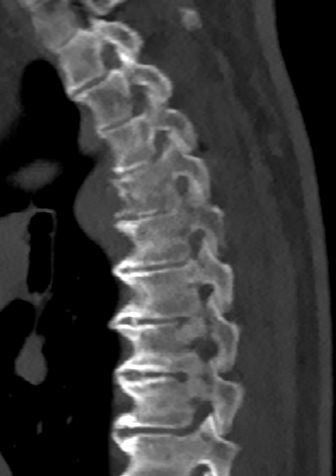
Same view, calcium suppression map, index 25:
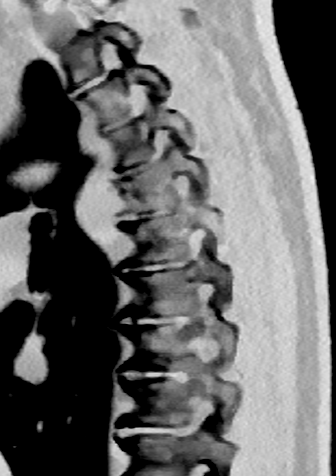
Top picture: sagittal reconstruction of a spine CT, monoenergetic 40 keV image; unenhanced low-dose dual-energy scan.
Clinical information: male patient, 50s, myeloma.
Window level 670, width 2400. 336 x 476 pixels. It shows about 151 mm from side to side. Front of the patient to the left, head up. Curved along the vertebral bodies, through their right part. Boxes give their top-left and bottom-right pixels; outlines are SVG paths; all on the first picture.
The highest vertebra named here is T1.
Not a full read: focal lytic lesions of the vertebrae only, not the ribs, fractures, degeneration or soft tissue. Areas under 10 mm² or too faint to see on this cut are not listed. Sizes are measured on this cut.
Vertebrae in view: T1 to T10.
Levels:
T1: x1=31 y1=0 x2=121 y2=47; T2: x1=56 y1=10 x2=198 y2=93; T3: x1=74 y1=51 x2=172 y2=130; T4: x1=100 y1=93 x2=195 y2=173; T5: x1=115 y1=135 x2=210 y2=215; T6: x1=115 y1=189 x2=225 y2=270; T7: x1=115 y1=240 x2=233 y2=321; T8: x1=115 y1=295 x2=238 y2=371; T9: x1=115 y1=361 x2=242 y2=433; T10: x1=113 y1=416 x2=236 y2=475
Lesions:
Partly shown lytic lesion, at x1=44 y1=0 x2=58 y2=11. 0.9 x 0.6 cm lytic lesion, at x1=81 y1=49 x2=95 y2=66. 1.8 x 0.6 cm lytic lesion, outline M97 91L118 92L129 102L125 101L120 104L115 100L112 104H100L91 98V95Z.
Summary: three lytic lesions.